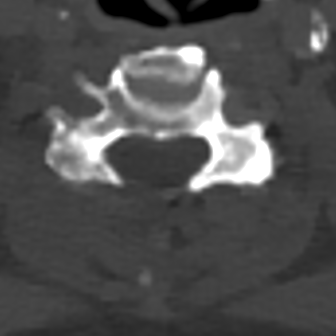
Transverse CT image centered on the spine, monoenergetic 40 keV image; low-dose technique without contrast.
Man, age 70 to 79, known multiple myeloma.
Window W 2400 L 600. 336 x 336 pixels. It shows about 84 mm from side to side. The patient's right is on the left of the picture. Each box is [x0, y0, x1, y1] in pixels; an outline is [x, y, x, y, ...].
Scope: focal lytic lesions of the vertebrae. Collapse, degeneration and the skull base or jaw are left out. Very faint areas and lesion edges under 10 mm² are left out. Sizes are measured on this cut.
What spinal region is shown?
Cervical spine.
The vertebra's cross-section is at [46, 68, 274, 190].
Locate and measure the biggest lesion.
- Lytic lesion, 6 x 4 mm, at [108, 90, 126, 112].